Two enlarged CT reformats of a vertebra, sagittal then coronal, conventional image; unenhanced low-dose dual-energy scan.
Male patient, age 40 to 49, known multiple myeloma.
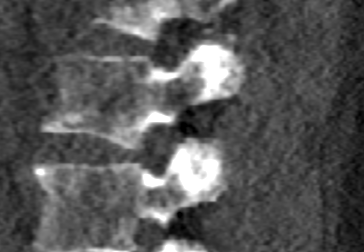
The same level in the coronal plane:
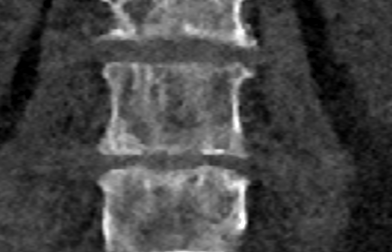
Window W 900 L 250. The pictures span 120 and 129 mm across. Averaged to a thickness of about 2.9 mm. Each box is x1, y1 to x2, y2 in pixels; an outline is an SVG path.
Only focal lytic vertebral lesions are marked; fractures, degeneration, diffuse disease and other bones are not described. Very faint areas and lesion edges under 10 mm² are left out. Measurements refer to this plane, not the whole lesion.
Lumbar spine.
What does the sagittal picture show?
Focal osteolytic lesion, partly visible, outline M90 0H146L143 4L134 6L128 4L120 6L117 1H112L105 11L98 12L95 17L84 16V12L92 6Z.
Focal osteolytic lesion, partly visible, at x1=199 y1=0 x2=218 y2=11.
Focal osteolytic lesion, 2.1 x 0.9 cm, outline M128 78H131L133 83L130 93L138 95L135 107L126 113L117 110L108 131H99L95 125V119L101 113L98 108L111 92L122 85L121 80Z.
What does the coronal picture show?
Focal osteolytic lesion, partly visible, at x1=123 y1=0 x2=152 y2=23.
Focal osteolytic lesion, 2.2 x 0.8 cm, outline M127 79H131V95L128 103L132 112L144 121L149 129L147 143H143L139 137L130 132L129 123L118 115L120 96Z.
Focal osteolytic lesion, 1.1 x 0.6 cm, at x1=212 y1=72 x2=230 y2=105.
Focal osteolytic lesion, 1.2 x 0.7 cm, at x1=139 y1=215 x2=173 y2=241.
Focal osteolytic lesion, 0.8 x 0.4 cm, at x1=218 y1=193 x2=231 y2=217.
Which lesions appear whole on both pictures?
Sagittal x1=95 y1=78 x2=138 y2=131 matches coronal x1=118 y1=79 x2=149 y2=143; AP 14 mm, transverse 10 mm, craniocaudal 21 mm.